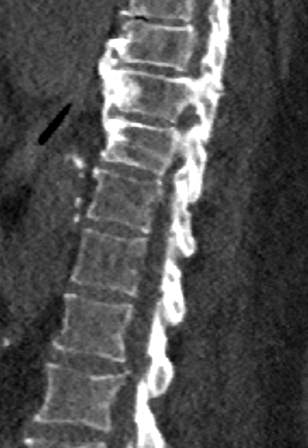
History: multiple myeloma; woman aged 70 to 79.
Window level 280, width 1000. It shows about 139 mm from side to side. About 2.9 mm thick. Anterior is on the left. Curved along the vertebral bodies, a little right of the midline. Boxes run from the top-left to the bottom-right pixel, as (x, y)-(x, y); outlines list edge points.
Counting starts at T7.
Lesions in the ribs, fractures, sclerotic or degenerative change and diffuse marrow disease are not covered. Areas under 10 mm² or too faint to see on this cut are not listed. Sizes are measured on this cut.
Sagittal CT reformat of the spine, standard (polyenergetic) image; low-dose technique without contrast.
Levels shown: T7 to L3.
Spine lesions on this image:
| Finding | Size | Location |
|---|---|---|
| focal osteolytic lesion | partly shown | (168, 0)-(180, 9) |
| focal osteolytic lesion | 1.2 x 0.6 cm, attenuation near 80 HU | (161, 32)-(177, 58) |
| focal osteolytic lesion | 1.5 x 1.2 cm, attenuation near 90 HU | (138, 76)-(165, 104) |
| focal osteolytic lesion | 0.7 x 0.4 cm | (127, 149)-(138, 158) |